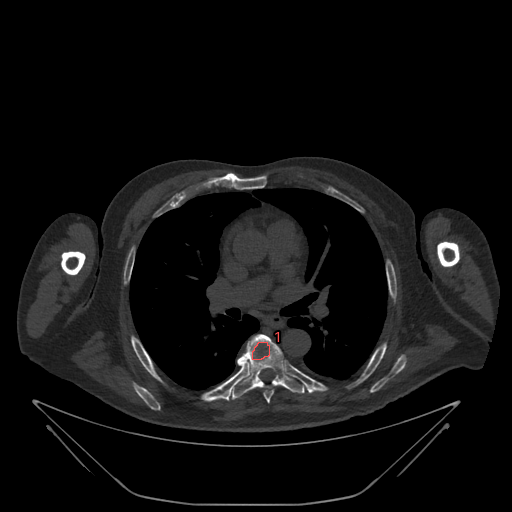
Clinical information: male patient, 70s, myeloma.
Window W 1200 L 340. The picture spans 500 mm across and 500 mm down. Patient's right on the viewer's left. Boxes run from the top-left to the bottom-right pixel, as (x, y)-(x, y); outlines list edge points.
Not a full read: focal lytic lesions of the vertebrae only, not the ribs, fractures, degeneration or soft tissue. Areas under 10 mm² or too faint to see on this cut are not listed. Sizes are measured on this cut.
Axial CT slice of the trunk, conventional image; non-contrast, dual-layer spectral CT.
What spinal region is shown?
Region: thoracic spine.
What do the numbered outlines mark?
1. 20 mm osteolytic lesion, at (253, 343)-(268, 358); attenuation near 80 HU.